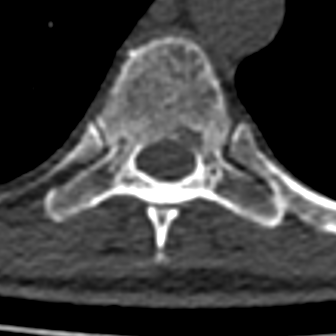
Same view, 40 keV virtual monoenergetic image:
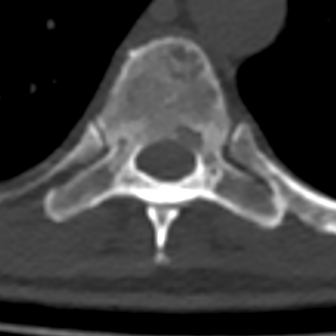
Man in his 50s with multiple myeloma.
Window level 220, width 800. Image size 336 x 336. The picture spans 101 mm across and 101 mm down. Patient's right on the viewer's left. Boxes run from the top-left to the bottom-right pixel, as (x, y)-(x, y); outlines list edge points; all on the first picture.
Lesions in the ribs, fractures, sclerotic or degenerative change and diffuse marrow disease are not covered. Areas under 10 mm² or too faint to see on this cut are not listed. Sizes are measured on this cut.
Top picture: transverse CT image centered on the spine, conventional image; low-dose, no contrast.
The slice lies in the thoracic spine.
Levels in the slice: T6 and T7.
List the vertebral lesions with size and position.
- 0.8 x 0.5 cm osteolytic lesion, outline (181, 127) (198, 133) (200, 145) (185, 143) (177, 131).